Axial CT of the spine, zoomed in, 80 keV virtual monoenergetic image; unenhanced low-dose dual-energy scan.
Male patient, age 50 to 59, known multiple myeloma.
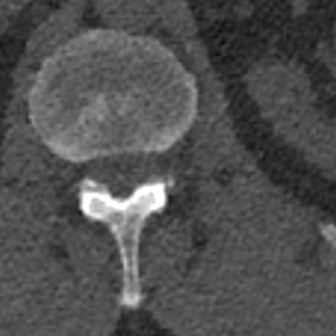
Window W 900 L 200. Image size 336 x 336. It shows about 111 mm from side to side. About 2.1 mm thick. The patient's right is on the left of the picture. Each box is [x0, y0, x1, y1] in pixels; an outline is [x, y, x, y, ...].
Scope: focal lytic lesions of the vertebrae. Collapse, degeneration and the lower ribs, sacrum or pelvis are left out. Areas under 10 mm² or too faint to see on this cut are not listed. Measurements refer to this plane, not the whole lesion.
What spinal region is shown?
The slice lies in the lumbar spine.
This is L1.
The vertebra's cross-section is at [26, 30, 197, 307].
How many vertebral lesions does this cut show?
No lytic lesion is recorded on this cut.